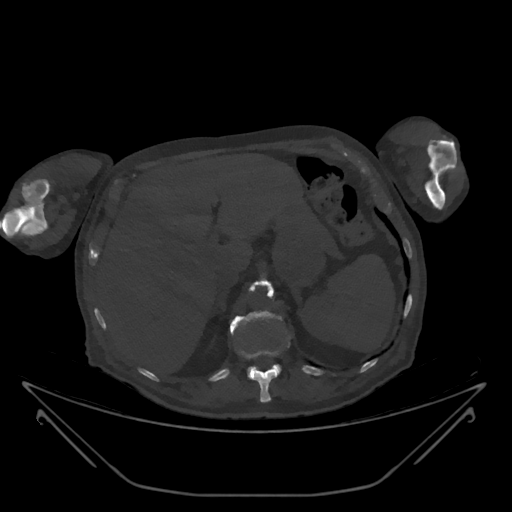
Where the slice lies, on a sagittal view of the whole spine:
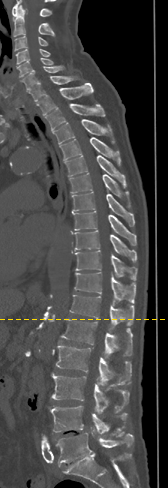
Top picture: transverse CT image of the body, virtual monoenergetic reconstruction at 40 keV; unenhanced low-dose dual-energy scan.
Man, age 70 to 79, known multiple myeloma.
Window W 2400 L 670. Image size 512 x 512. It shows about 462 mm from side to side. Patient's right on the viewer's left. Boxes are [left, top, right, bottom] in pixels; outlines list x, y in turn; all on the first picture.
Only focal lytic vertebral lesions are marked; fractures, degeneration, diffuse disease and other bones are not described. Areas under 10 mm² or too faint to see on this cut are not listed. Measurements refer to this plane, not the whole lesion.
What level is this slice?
Levels in the slice: T12 and L1.
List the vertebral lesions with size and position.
No lytic lesion was outlined on this cut.